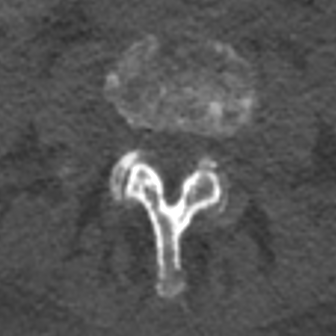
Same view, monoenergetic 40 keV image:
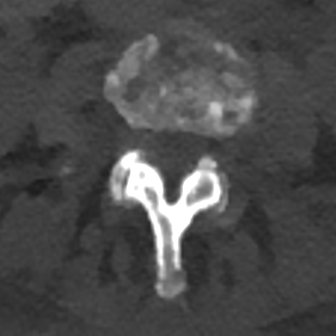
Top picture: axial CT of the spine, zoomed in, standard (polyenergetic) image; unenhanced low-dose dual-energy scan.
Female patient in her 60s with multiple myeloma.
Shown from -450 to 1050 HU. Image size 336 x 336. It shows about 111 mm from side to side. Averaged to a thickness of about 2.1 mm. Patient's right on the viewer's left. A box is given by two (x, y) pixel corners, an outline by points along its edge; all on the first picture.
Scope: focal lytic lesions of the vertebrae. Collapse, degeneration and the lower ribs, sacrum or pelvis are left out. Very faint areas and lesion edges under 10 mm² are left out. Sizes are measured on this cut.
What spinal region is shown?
The slice lies in the lumbar spine.
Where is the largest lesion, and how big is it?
33 x 14 mm osteolytic lesion, in 4 parts (size of the first), outline (164, 34) (184, 34) (189, 38) (190, 42) (177, 50) (182, 57) (188, 52) (202, 49) (223, 55) (226, 62) (241, 64) (245, 68) (248, 81) (243, 80) (235, 72) (217, 74) (210, 64) (202, 65) (192, 61) (189, 62) (188, 68) (178, 70) (174, 66) (173, 74) (165, 73) (152, 59) (160, 47) (160, 38), (122, 71)-(147, 101), (179, 108)-(195, 119) and (222, 111)-(236, 121); attenuation near 30 HU.